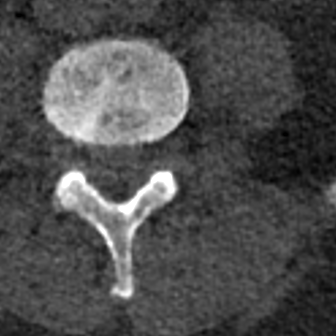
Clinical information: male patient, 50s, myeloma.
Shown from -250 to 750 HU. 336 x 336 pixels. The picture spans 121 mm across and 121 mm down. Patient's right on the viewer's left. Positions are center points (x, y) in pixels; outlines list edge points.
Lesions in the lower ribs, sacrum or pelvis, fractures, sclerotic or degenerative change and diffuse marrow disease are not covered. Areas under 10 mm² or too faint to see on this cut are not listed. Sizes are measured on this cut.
Transverse CT image centered on the spine, conventional image; low-dose technique without contrast.
The slice lies in the lumbar spine.
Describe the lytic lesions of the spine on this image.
0.6 x 0.3 cm lytic lesion, at center (90, 82).